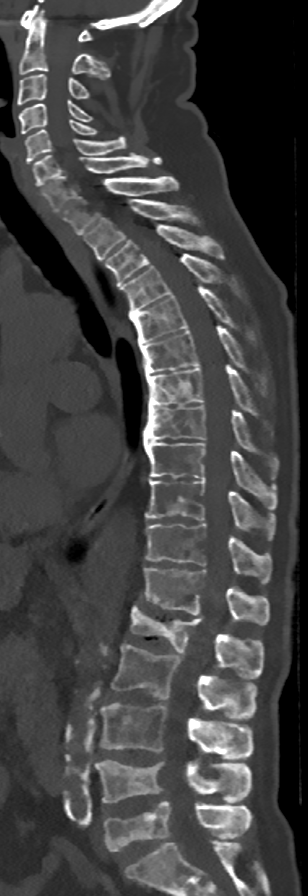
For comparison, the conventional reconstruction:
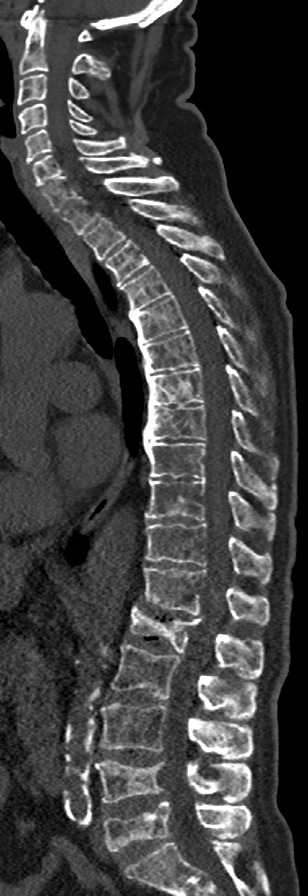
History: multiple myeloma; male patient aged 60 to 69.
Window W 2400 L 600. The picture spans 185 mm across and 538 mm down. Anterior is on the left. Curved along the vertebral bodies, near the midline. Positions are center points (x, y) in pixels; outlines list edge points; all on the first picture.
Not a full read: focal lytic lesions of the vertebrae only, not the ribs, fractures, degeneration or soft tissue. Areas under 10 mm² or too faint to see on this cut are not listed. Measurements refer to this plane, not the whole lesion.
First image: sagittal reconstruction of a spine CT, 40 keV virtual monoenergetic image; non-contrast, dual-layer spectral CT.
Vertebrae in view: C1 to L5.
Lesions:
7 x 4 mm focal lytic lesion, at center (33, 47). 8 x 4 mm focal lytic lesion, at center (25, 94). 6 x 5 mm focal lytic lesion, at center (41, 172). Focal lytic lesion, 6 x 3 mm, seen as 2 separate areas, of which the first was measured, center (116, 263) and center (121, 257). 4 x 3 mm focal lytic lesion, at center (137, 302). Focal lytic lesion, 6 x 3 mm, at center (147, 289). Focal lytic lesion, 7 x 5 mm, at center (159, 288). Focal lytic lesion, 13 x 6 mm, seen as 2 separate areas, of which the first was measured, center (159, 356) and center (173, 361). Focal lytic lesion, 5 x 2 mm, at center (186, 339). 8 x 4 mm focal lytic lesion, at center (171, 380). 10 x 3 mm focal lytic lesion, at center (193, 384). Focal lytic lesion, 8 x 5 mm, seen as 2 separate areas, of which the first was measured, center (196, 418) and center (185, 430). Focal lytic lesion, 25 x 15 mm, at center (172, 458). 23 x 16 mm focal lytic lesion, outline (178, 483) (182, 487) (187, 488) (187, 490) (177, 496) (176, 502) (172, 502) (171, 499) (169, 501) (165, 501) (163, 505) (164, 513) (159, 513) (157, 511) (156, 504) (156, 486) (163, 484) (166, 487) (169, 487) (172, 484) (174, 485). Focal lytic lesion, 9 x 6 mm, at center (188, 599). Focal lytic lesion, 24 x 19 mm, seen as 2 separate areas, of which the first was measured, outline (138, 709) (138, 712) (135, 714) (136, 718) (142, 716) (144, 713) (151, 713) (153, 717) (161, 717) (159, 721) (159, 729) (156, 732) (158, 735) (150, 742) (152, 744) (151, 745) (142, 735) (135, 741) (131, 741) (128, 738) (128, 732) (134, 720) (131, 713) and center (118, 725). Focal lytic lesion, 16 x 13 mm, at center (116, 785). Focal lytic lesion, 18 x 11 mm, at center (122, 829). Focal lytic lesion, 8 x 4 mm, at center (157, 826).
Summary: 19 focal lytic lesions.